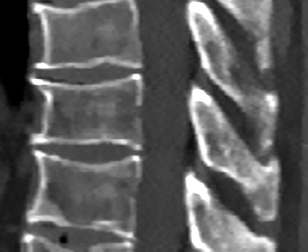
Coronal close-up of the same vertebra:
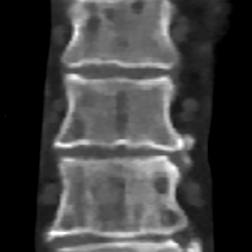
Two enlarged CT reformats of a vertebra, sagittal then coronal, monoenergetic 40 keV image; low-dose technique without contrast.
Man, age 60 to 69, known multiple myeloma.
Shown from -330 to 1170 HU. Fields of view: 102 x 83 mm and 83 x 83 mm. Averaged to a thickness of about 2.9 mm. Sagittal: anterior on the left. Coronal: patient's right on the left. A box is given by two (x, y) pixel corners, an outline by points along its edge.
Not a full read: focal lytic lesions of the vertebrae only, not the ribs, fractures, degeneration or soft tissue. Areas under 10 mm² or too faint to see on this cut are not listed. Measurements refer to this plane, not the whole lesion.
Region: thoracic spine.
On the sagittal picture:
Osteolytic lesion, 12 x 8 mm, outline (55, 101) (60, 103) (59, 109) (70, 121) (68, 133) (62, 129) (52, 134) (47, 132) (54, 123) (56, 115) (53, 111) (53, 103). Osteolytic lesion, 11 x 6 mm, at (47, 179)-(70, 209).
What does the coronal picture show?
Osteolytic lesion, 10 x 4 mm, at (87, 4)-(100, 35). Osteolytic lesion, partly shown, at (131, 0)-(142, 13). 6 x 4 mm osteolytic lesion, at (70, 118)-(83, 137). 4 x 3 mm osteolytic lesion, at (116, 96)-(124, 107). Osteolytic lesion, 6 x 5 mm, at (152, 178)-(166, 193). 6 x 5 mm osteolytic lesion, at (161, 210)-(179, 226).